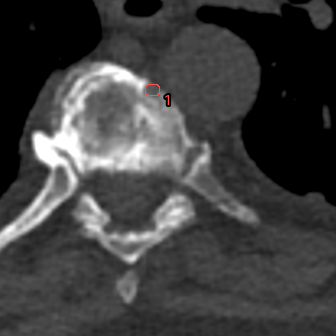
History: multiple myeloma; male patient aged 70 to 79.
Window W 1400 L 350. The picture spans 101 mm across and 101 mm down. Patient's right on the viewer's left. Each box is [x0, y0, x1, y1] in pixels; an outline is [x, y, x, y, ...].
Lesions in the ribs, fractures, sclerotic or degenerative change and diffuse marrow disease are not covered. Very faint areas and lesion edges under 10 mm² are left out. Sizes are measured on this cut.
Spine CT, axial close-up, standard (polyenergetic) image; non-contrast, dual-layer spectral CT.
Thoracic spine.
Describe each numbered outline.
1. Lytic lesion, 4 x 3 mm, at [146, 85, 158, 94].